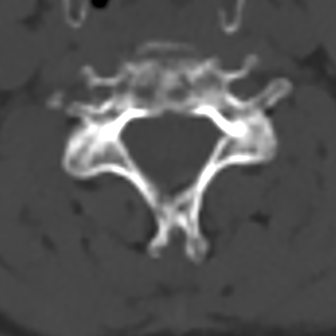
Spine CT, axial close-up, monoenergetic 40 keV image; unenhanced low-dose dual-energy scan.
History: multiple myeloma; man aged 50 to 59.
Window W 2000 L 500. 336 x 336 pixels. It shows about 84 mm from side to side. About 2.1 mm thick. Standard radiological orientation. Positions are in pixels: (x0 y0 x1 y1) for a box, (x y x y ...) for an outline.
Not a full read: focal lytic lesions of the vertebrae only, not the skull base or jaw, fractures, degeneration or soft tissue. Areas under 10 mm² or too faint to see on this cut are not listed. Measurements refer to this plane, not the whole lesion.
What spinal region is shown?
The slice lies in the cervical spine.
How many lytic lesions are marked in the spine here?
One focal osteolytic lesion.
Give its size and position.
Focal osteolytic lesion, 0.5 x 0.3 cm, at (171 78 189 97).